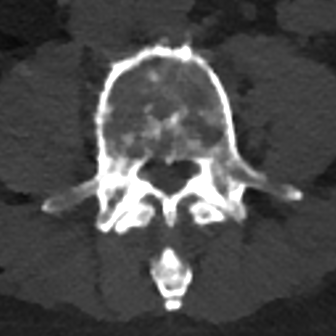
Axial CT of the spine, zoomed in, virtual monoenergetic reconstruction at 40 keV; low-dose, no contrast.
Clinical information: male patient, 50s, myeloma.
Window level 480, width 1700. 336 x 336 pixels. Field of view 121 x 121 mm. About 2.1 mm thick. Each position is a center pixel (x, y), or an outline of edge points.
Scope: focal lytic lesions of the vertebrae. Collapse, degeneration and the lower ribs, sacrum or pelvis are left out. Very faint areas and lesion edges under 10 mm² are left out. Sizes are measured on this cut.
The slice lies in the lumbar spine.
Levels in the slice: L3 and L4.
Recorded lesions:
Focal lytic lesion, 34 x 22 mm, in 3 parts (size of the first), outline (155, 58) (159, 58) (159, 64) (144, 71) (144, 82) (150, 84) (156, 94) (169, 100) (174, 110) (159, 120) (153, 114) (152, 103) (147, 102) (139, 108) (139, 128) (122, 133) (119, 141) (108, 138) (102, 128) (112, 119) (110, 115) (115, 109) (115, 105) (108, 100) (113, 85) (119, 76), outline (193, 84) (196, 84) (204, 92) (204, 103) (197, 108) (197, 114) (209, 126) (219, 126) (223, 130) (223, 137) (212, 146) (204, 146) (197, 135) (191, 133) (182, 124) (190, 112) (189, 105) (183, 97) (187, 95) (187, 90) and center (149, 144).
In all, one focal lytic lesion on this image.